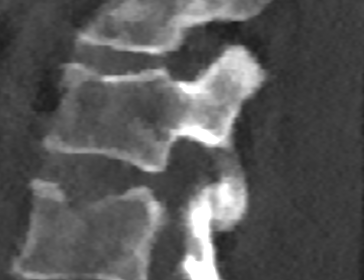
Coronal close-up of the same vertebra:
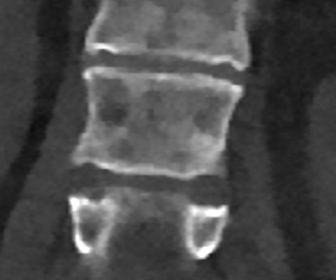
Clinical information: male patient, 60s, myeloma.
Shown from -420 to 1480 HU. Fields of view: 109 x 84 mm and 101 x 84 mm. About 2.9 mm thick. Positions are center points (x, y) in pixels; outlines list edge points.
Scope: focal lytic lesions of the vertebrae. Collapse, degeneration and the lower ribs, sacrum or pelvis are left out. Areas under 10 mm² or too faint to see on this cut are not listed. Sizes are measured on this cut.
Sagittal and coronal CT close-ups of one vertebra, virtual monoenergetic reconstruction at 40 keV; low-dose technique without contrast.
Region: thoracic and lumbar spine.
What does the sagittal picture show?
Lytic lesion, 1.2 x 0.8 cm, at center (91, 114). Lytic lesion, 1.2 x 0.9 cm, at center (146, 114).
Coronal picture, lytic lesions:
0.9 x 0.8 cm lytic lesion, at center (114, 111). Lytic lesion, 0.6 x 0.5 cm, at center (89, 235).
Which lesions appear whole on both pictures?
Sagittal center (146, 114) matches coronal center (114, 111); AP 9 mm, transverse 8 mm, craniocaudal 10 mm.